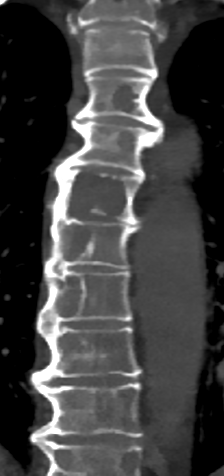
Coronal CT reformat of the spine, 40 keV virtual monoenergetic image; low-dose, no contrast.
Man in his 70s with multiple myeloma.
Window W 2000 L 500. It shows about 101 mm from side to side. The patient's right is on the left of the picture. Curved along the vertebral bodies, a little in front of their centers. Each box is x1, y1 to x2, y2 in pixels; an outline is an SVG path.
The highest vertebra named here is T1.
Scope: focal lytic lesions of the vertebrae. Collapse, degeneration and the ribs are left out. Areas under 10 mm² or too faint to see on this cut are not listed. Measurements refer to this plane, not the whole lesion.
Levels shown: T1 to T10.
Lesions:
Osteolytic lesion, 1.4 x 1.1 cm, at x1=113 y1=84 x2=138 y2=112. 1.6 x 1.2 cm osteolytic lesion, outline M121 130L131 133L133 137L132 143L134 151L131 164H128L126 161H114L107 158V156L118 154L121 151V148L117 144Z. 2.8 x 1.7 cm osteolytic lesion, outline M81 174H96L100 177L120 180L125 194L122 210L106 212L95 207L89 212H70L72 188Z. Osteolytic lesion, 1.7 x 0.9 cm, at x1=67 y1=225 x2=90 y2=260. Osteolytic lesion, 1.8 x 1.0 cm, outline M70 276H74V279L79 281L77 286L81 292L77 301L76 311L71 315H65L63 310L56 305L57 303L61 305L69 304V298L65 293L72 287L65 281Z. Osteolytic lesion, 0.4 x 0.3 cm, at x1=106 y1=298 x2=114 y2=305. 1.0 x 0.8 cm osteolytic lesion, in 2 parts (size of the first), x1=112 y1=353 x2=132 y2=371 and x1=106 y1=339 x2=121 y2=348. Osteolytic lesion, 1.0 x 0.8 cm, at x1=54 y1=450 x2=73 y2=469. Osteolytic lesion, partly shown, at x1=122 y1=453 x2=136 y2=475.
Summary: nine osteolytic lesions.